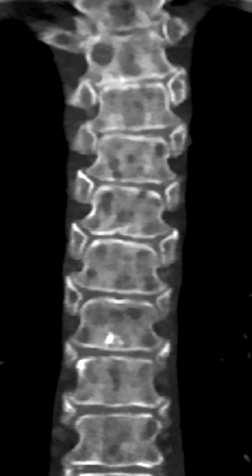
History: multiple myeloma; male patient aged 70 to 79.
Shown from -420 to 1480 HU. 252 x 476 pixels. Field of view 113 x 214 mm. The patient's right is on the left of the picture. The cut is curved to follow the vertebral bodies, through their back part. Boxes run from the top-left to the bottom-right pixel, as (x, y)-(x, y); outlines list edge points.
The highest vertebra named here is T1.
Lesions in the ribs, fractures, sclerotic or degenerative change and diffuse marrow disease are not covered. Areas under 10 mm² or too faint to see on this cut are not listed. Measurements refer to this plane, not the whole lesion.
Spine CT, coronal reformat, 40 keV virtual monoenergetic image; non-contrast, dual-layer spectral CT.
Levels shown: T1 to T10.
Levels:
T1: (74, 0)-(164, 31); T2: (85, 31)-(173, 84); T3: (94, 83)-(177, 130); T4: (87, 134)-(173, 183); T5: (83, 186)-(166, 237); T6: (76, 239)-(162, 293); T7: (72, 299)-(160, 350); T8: (70, 356)-(161, 407); T9: (67, 414)-(162, 465); T10: (80, 473)-(149, 475)
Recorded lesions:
10 x 9 mm osteolytic lesion, at (91, 44)-(112, 64). Osteolytic lesion, 6 x 4 mm, at (109, 158)-(118, 170). 5 x 4 mm osteolytic lesion, at (155, 144)-(164, 155). Osteolytic lesion, 9 x 5 mm, in 2 parts (size of the first), (98, 192)-(110, 210) and (117, 213)-(132, 222). Osteolytic lesion, 5 x 4 mm, at (87, 269)-(96, 278). Osteolytic lesion, 8 x 5 mm, in 2 parts (size of the first), (126, 308)-(142, 319) and (79, 329)-(88, 341). 6 x 5 mm osteolytic lesion, at (143, 335)-(154, 345). Osteolytic lesion, 10 x 4 mm, at (109, 369)-(118, 389). 4 x 4 mm osteolytic lesion, at (117, 431)-(126, 440). Osteolytic lesion, 9 x 5 mm, at (145, 417)-(155, 435).
In all, ten osteolytic lesions on this image.